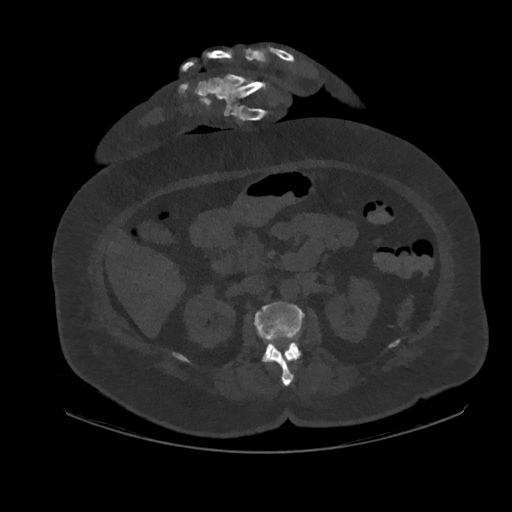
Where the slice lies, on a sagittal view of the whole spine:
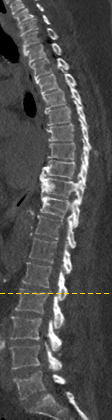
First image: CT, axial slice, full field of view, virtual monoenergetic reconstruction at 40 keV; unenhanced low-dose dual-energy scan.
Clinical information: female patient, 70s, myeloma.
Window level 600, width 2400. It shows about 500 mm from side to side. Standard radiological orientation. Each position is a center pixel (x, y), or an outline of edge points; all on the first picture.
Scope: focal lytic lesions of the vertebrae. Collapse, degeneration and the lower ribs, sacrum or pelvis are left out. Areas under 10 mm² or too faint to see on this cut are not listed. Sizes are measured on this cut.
The slice cuts parts of L1 and L2.
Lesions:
No lytic lesion was outlined on this cut.